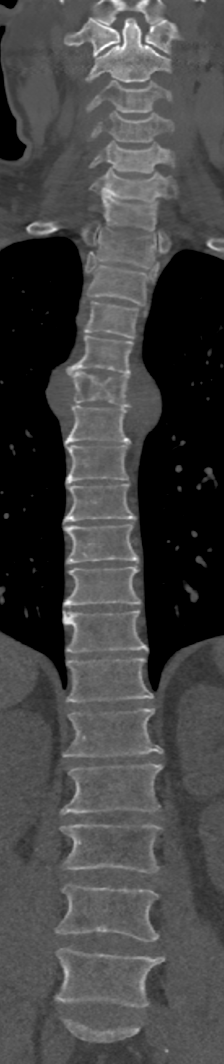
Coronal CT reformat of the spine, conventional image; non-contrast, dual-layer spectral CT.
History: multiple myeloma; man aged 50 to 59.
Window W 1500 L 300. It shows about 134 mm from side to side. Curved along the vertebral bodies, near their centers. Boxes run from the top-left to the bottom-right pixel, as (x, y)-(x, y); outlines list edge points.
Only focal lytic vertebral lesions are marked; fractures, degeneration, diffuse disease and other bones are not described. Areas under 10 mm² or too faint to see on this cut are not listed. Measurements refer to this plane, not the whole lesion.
Levels shown: C1 to L5.
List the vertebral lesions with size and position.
Osteolytic lesion, 12 x 7 mm, at (102, 87)-(120, 100).
Osteolytic lesion, 8 x 6 mm, at (132, 240)-(144, 249).
Osteolytic lesion, 7 x 5 mm, at (132, 289)-(141, 298).
Osteolytic lesion, 8 x 3 mm, at (95, 307)-(100, 318).
Osteolytic lesion, 8 x 6 mm, at (74, 530)-(86, 540).
Osteolytic lesion, 13 x 9 mm, at (124, 830)-(144, 845).